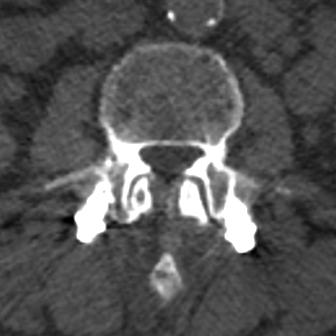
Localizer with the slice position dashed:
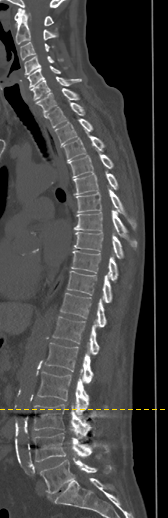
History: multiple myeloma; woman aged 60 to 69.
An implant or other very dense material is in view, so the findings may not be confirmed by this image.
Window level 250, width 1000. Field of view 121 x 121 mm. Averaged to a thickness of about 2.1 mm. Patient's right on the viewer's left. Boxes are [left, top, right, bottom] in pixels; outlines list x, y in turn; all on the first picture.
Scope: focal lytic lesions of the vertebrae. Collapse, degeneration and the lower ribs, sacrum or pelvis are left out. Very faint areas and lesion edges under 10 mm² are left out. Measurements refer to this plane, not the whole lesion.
First image: axial CT slice, enlarged on the vertebra, conventional reconstruction; low-dose technique without contrast.
Levels in the slice: L2 and L3.
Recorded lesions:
No lytic lesion was outlined on this cut.